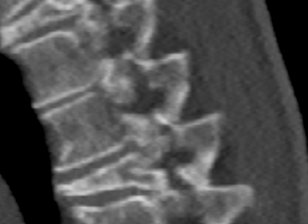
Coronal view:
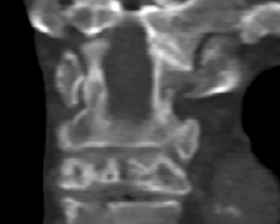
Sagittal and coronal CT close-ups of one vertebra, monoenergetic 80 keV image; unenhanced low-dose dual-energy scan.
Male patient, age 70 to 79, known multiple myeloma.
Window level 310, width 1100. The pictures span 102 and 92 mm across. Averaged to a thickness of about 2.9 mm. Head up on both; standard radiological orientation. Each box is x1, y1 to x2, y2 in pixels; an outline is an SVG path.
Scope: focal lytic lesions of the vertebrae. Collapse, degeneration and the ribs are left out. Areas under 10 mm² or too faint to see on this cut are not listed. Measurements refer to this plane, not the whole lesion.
The pictures show the thoracic spine.
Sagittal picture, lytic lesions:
- 7 x 3 mm lytic lesion, at x1=111 y1=125 x2=128 y2=140.
- Partly shown lytic lesion, at x1=127 y1=212 x2=148 y2=223.
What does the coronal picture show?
- 6 x 5 mm lytic lesion, at x1=72 y1=125 x2=89 y2=139.
- 4 x 3 mm lytic lesion, at x1=158 y1=166 x2=169 y2=177.
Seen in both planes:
The lesion at x1=111 y1=125 x2=128 y2=140 (sagittal) is the one at x1=72 y1=125 x2=89 y2=139 (coronal): 6 mm front to back, 6 mm side to side, 5 mm tall.